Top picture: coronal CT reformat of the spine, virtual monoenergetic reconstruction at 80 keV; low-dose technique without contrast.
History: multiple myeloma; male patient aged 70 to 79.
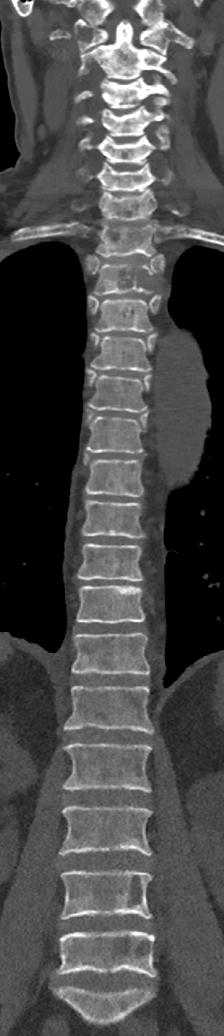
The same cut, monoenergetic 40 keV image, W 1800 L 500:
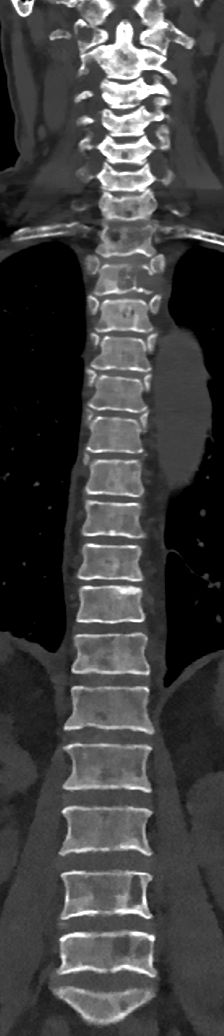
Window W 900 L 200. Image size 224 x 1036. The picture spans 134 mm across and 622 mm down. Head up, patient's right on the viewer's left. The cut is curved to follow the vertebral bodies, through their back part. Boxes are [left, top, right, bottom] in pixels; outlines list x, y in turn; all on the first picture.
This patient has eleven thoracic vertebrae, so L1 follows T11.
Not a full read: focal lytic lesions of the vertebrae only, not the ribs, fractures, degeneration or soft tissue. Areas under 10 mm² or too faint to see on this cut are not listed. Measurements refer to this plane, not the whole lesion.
The image shows C1 to L5.
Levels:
C1: [50, 19, 194, 54]
C2: [79, 20, 176, 83]
C3: [75, 78, 168, 107]
C4: [78, 97, 169, 135]
C5: [79, 125, 169, 164]
C6: [77, 162, 173, 191]
C7: [73, 189, 186, 220]
T1: [96, 224, 155, 256]
T2: [94, 264, 152, 295]
T3: [95, 300, 153, 332]
T4: [91, 336, 150, 371]
T5: [89, 375, 146, 412]
T6: [87, 417, 142, 453]
T7: [86, 460, 143, 496]
T8: [82, 501, 143, 538]
T9: [78, 544, 142, 580]
T10: [78, 586, 143, 623]
T11: [71, 634, 148, 674]
L1: [65, 687, 153, 732]
L2: [63, 744, 150, 791]
L3: [60, 806, 151, 855]
L4: [60, 871, 151, 918]
L5: [56, 931, 156, 976]
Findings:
11 mm focal osteolytic lesion, at [78, 27, 93, 42]. Focal osteolytic lesion, 4 mm, at [122, 153, 127, 157]. 6 mm focal osteolytic lesion, at [110, 232, 119, 240]. 16 mm focal osteolytic lesion, at [127, 269, 150, 289]. Focal osteolytic lesion, 17 mm, at [130, 876, 142, 904]. Focal osteolytic lesion, 14 mm, at [112, 937, 130, 955]. Focal osteolytic lesion, 10 mm, at [136, 942, 148, 956].
Total: seven focal osteolytic lesions.